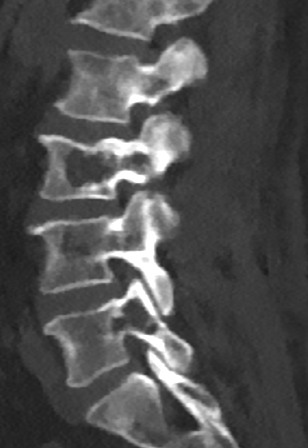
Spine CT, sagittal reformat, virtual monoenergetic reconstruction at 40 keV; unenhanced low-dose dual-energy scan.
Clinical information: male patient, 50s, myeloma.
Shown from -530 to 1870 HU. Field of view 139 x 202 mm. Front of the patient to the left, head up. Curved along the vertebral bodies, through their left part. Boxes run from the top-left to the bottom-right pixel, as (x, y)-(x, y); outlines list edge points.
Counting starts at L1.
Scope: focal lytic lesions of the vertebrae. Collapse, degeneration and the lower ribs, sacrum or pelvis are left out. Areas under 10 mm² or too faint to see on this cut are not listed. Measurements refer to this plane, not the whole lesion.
Levels shown: L1 to L5.
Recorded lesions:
- 24 x 16 mm focal lytic lesion, outline (73, 150) (83, 152) (85, 157) (100, 152) (101, 162) (106, 167) (111, 167) (113, 174) (102, 178) (100, 182) (84, 182) (80, 186) (72, 186) (67, 178) (67, 164) (63, 158).
- 7 x 6 mm focal lytic lesion, at (132, 154)-(146, 167).
- 15 x 9 mm focal lytic lesion, outline (66, 231) (69, 231) (74, 236) (76, 244) (85, 243) (88, 247) (89, 254) (80, 255) (75, 251) (64, 252) (62, 242) (63, 234).
- 20 x 14 mm focal lytic lesion, outline (130, 302) (133, 302) (144, 309) (148, 315) (148, 319) (144, 325) (148, 327) (151, 324) (154, 324) (155, 329) (152, 332) (146, 332) (144, 329) (137, 326) (126, 326) (120, 330) (113, 330) (113, 319) (122, 317) (123, 308).